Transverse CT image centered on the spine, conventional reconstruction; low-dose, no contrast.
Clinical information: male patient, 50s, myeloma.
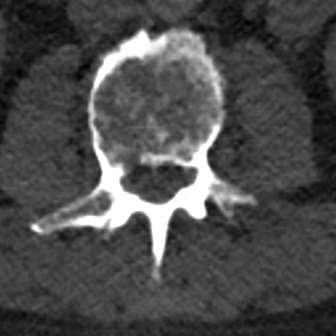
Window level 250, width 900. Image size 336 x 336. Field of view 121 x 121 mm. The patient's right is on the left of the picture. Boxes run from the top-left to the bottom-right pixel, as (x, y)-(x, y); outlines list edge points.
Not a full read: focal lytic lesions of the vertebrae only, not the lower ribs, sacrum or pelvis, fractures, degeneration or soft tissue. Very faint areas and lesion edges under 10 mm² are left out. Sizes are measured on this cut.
Region: lumbar spine.
The vertebra's cross-section is at (31, 31)-(254, 272).
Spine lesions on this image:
44 x 36 mm focal lytic lesion, outline (129, 60) (139, 65) (152, 60) (155, 73) (161, 73) (174, 60) (186, 60) (185, 76) (203, 100) (196, 113) (201, 126) (195, 138) (189, 128) (184, 128) (182, 137) (171, 141) (175, 127) (148, 112) (138, 124) (132, 144) (140, 146) (137, 164) (132, 167) (123, 162) (123, 153) (132, 147) (105, 141) (96, 123) (103, 129) (109, 125) (109, 116) (96, 108) (96, 101) (115, 77) (114, 101) (131, 118) (143, 112) (145, 96) (120, 69).